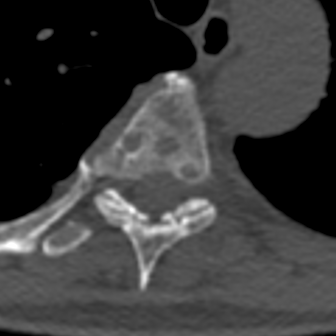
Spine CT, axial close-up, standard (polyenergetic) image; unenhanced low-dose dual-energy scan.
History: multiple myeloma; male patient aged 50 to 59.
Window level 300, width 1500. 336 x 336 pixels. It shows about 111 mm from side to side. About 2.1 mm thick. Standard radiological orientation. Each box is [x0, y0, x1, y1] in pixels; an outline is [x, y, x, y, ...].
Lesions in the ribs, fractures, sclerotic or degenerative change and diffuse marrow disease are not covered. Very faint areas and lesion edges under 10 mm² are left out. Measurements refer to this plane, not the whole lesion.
The slice lies in the thoracic spine.
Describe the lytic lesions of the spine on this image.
Focal osteolytic lesion, 13 x 7 mm, seen as 3 separate areas, of which the first was measured, [154, 96, 182, 128], outline [137, 132, 140, 134, 137, 147, 128, 151, 123, 156, 120, 167, 116, 167, 114, 165, 116, 153, 124, 147, 124, 139, 130, 133] and [159, 135, 179, 154].
Focal osteolytic lesion, 5 x 3 mm, at [183, 169, 196, 178].